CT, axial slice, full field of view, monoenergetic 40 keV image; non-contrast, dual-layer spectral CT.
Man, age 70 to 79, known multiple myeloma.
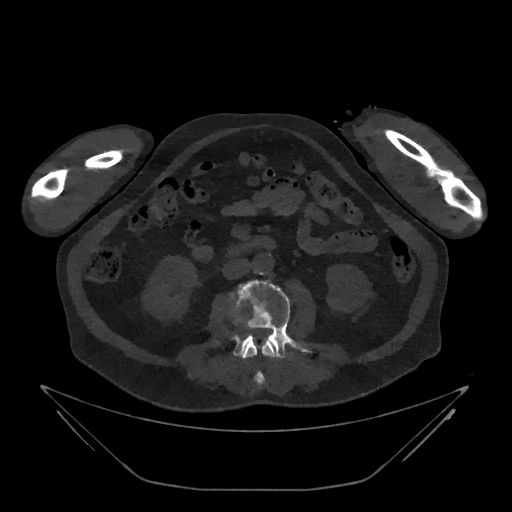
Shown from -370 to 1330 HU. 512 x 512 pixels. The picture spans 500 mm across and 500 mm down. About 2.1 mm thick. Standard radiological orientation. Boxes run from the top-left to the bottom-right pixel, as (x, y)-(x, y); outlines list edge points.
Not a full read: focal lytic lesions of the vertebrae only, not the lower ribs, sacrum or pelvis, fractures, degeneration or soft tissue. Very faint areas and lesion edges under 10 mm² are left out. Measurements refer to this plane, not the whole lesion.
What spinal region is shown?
Region: lumbar spine.
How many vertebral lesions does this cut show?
One focal lytic lesion.
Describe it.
- 39 x 19 mm focal lytic lesion, outline (270, 289) (272, 291) (275, 291) (275, 299) (276, 300) (278, 298) (277, 296) (280, 296) (280, 301) (283, 302) (283, 309) (281, 310) (281, 315) (284, 317) (284, 321) (282, 321) (278, 327) (271, 322) (273, 318) (269, 311) (265, 308) (268, 303) (266, 298) (269, 296) (268, 291).